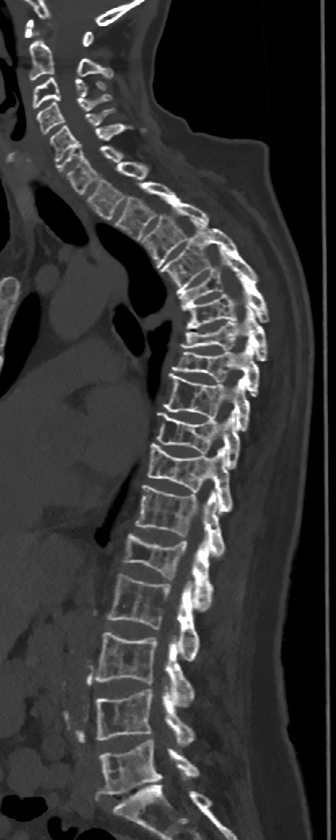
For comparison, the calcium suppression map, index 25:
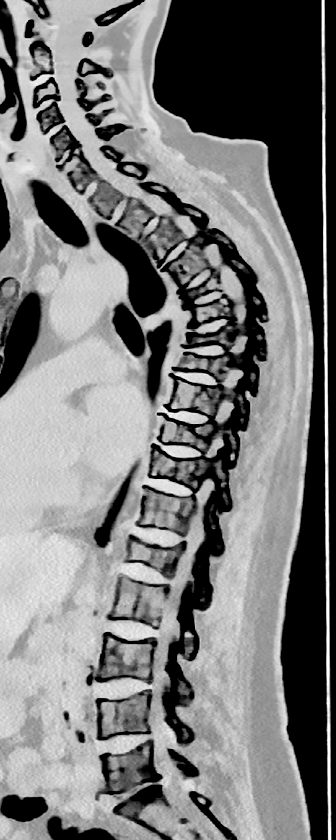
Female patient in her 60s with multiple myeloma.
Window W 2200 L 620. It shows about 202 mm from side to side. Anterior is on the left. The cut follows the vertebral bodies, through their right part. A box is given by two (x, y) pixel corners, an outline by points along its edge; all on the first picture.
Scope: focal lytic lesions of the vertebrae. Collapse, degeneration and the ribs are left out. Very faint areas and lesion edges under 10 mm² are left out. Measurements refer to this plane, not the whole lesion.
First image: sagittal reconstruction of a spine CT, 40 keV virtual monoenergetic image; low-dose technique without contrast.
Levels shown: C1 to L5.
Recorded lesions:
Osteolytic lesion, 11 x 5 mm, at (35, 51)-(47, 65).
Osteolytic lesion, 13 x 6 mm, at (38, 83)-(53, 99).
Osteolytic lesion, 7 x 4 mm, at (74, 168)-(80, 178).
Osteolytic lesion, 9 x 5 mm, at (133, 210)-(146, 221).
Osteolytic lesion, 15 x 5 mm, at (152, 235)-(164, 257).
Osteolytic lesion, 5 x 3 mm, at (183, 265)-(189, 271).
Osteolytic lesion, 7 x 5 mm, at (207, 279)-(215, 288).
Osteolytic lesion, 12 x 9 mm, at (198, 306)-(216, 321).
Osteolytic lesion, 6 x 5 mm, seen as 3 separate areas, of which the first was measured, (199, 359)-(206, 368), (188, 361)-(195, 368) and (211, 364)-(216, 370).
Osteolytic lesion, 20 x 16 mm, at (172, 382)-(202, 408).
Osteolytic lesion, 12 x 9 mm, seen as 3 separate areas, of which the first was measured, (162, 422)-(177, 441), (182, 431)-(192, 441) and (196, 428)-(202, 433).
Osteolytic lesion, 25 x 10 mm, outline (166, 460) (170, 460) (174, 463) (186, 463) (186, 466) (188, 468) (192, 466) (192, 469) (187, 473) (188, 475) (184, 478) (178, 477) (178, 472) (180, 470) (178, 466) (171, 466) (167, 471) (163, 473) (161, 473) (160, 469) (158, 468) (153, 474) (152, 471) (154, 467) (156, 465) (161, 467) (167, 462).
Osteolytic lesion, 18 x 8 mm, seen as 3 separate areas, of which the first was measured, (166, 499)-(179, 527), (146, 510)-(162, 526) and (149, 494)-(154, 506).
Osteolytic lesion, 12 x 9 mm, at (133, 544)-(149, 559).
Osteolytic lesion, 30 x 19 mm, outline (131, 584) (134, 584) (138, 591) (142, 591) (145, 587) (149, 587) (154, 591) (159, 588) (161, 589) (163, 593) (161, 606) (152, 609) (156, 611) (157, 616) (151, 614) (150, 604) (152, 597) (148, 595) (143, 599) (143, 610) (139, 614) (138, 607) (141, 600) (144, 598) (140, 592) (136, 594) (135, 600) (128, 613) (118, 613) (116, 608) (123, 590).
Osteolytic lesion, 14 x 8 mm, seen as 4 separate areas, of which the first was measured, (123, 644)-(136, 664), (103, 665)-(117, 676), (107, 656)-(115, 662) and (107, 639)-(114, 647).
Osteolytic lesion, 21 x 10 mm, seen as 2 separate areas, of which the first was measured, outline (103, 702) (110, 702) (114, 705) (114, 715) (112, 717) (112, 723) (115, 725) (122, 725) (125, 729) (112, 732) (108, 731) (107, 725) (103, 719) and (118, 701)-(126, 721).
Osteolytic lesion, 14 x 5 mm, at (110, 757)-(118, 778).